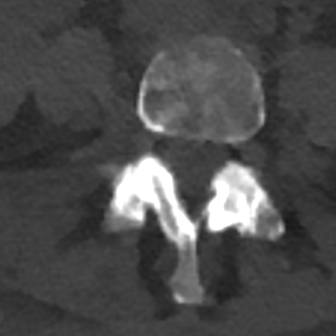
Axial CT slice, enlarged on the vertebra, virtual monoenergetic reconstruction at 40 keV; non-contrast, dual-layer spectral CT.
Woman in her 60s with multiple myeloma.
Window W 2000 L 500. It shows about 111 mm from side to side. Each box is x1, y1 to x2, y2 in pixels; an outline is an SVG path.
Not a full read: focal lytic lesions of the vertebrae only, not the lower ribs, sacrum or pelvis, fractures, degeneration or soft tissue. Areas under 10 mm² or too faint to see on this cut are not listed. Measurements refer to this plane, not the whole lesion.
Region: lumbar spine.
Levels in the slice: L4 and L5.
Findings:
- Osteolytic lesion, 9 by 6 mm, at x1=144 y1=90 x2=162 y2=115.
- Osteolytic lesion, 8 by 6 mm, at x1=181 y1=114 x2=201 y2=132.
- Osteolytic lesion, 9 by 5 mm, at x1=185 y1=40 x2=207 y2=59.